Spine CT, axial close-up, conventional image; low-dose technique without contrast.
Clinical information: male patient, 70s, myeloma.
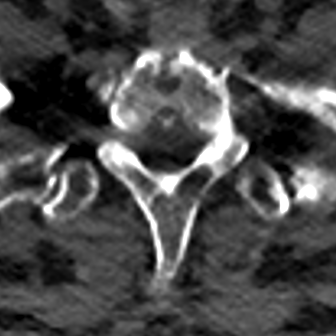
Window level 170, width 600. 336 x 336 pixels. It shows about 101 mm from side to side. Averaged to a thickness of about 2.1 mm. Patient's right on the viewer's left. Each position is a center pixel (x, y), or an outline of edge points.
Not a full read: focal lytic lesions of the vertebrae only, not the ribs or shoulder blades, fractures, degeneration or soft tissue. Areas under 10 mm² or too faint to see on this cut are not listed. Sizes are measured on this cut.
Region: thoracic spine.
Levels in the slice: T1 and T2.
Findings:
[{"label": "focal osteolytic lesion", "size": "8 by 6 mm", "location": "center (166, 81)"}]